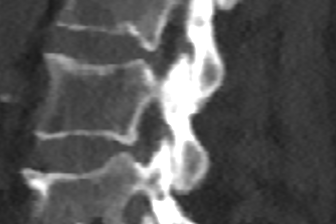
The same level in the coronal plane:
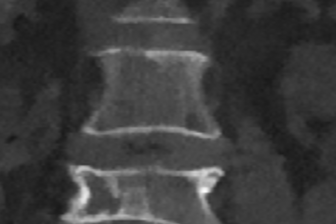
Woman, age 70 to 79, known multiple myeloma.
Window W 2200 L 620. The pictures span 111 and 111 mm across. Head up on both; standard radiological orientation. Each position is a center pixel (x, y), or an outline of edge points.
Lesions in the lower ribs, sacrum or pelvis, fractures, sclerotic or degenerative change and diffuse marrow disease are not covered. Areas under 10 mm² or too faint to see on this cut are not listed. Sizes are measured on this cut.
Sagittal and coronal CT close-ups of one vertebra, monoenergetic 40 keV image; non-contrast, dual-layer spectral CT.
Region: lumbar spine.
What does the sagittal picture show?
| Label | Size on this cut | Position |
|---|---|---|
| osteolytic lesion | partly shown | center (86, 12) |
| osteolytic lesion | 6 x 4 mm | center (55, 123) |
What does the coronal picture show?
| Finding | Size | Location |
|---|---|---|
| osteolytic lesion | 8 x 5 mm | center (196, 122) |
| osteolytic lesion | 15 x 11 mm | center (102, 195) |
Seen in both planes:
The lesion at center (55, 123) (sagittal) is the one at center (196, 122) (coronal): 4 mm front to back, 7 mm side to side, 6 mm tall.